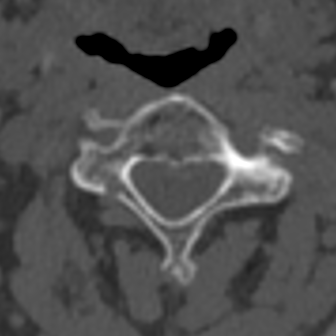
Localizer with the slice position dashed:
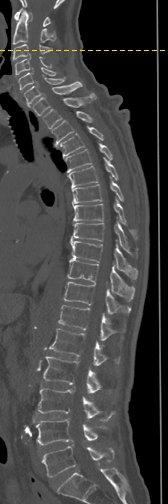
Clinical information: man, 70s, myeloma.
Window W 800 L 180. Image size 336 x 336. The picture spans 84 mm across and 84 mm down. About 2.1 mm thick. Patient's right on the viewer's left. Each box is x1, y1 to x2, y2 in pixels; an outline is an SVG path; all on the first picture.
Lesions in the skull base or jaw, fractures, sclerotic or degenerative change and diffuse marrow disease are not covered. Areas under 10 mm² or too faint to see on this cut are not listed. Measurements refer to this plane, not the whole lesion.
Top picture: axial CT of the spine, zoomed in, monoenergetic 120 keV image; low-dose technique without contrast.
Level: C3.
The vertebra's cross-section is at x1=70 y1=93 x2=302 y2=281.
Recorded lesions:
0.5 x 0.2 cm focal lytic lesion, at x1=143 y1=112 x2=162 y2=126.
Summary: one focal lytic lesion.